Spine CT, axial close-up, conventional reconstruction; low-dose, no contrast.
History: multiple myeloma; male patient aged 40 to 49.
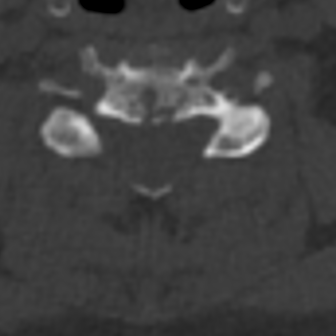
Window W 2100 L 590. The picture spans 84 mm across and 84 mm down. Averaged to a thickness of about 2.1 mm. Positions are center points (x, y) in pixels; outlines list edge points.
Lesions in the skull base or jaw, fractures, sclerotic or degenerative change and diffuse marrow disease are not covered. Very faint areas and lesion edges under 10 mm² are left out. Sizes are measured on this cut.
Cervical spine.
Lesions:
Focal lytic lesion, 6 x 4 mm, at center (148, 99).
Total: one focal lytic lesion.